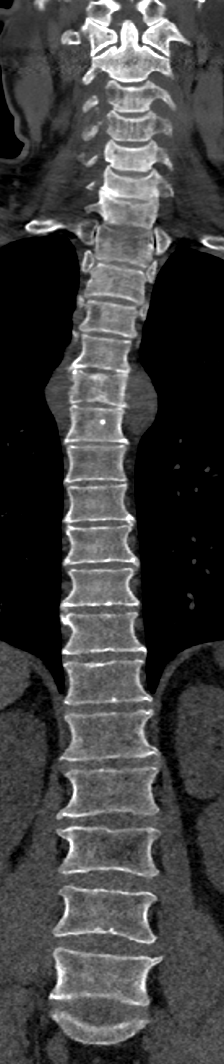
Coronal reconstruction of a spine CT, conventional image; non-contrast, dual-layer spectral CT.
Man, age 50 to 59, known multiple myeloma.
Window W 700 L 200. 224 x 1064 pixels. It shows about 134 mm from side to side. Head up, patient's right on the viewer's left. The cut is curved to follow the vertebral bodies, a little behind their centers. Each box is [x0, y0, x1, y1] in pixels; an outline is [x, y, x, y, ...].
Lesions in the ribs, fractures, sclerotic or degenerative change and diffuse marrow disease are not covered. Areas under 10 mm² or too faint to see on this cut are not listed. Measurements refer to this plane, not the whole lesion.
Vertebrae in view: C1 to L5.
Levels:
C1: [62, 18, 186, 55]
C2: [83, 20, 171, 83]
C3: [83, 80, 173, 111]
C4: [83, 110, 171, 141]
C5: [79, 140, 171, 170]
C6: [86, 166, 173, 199]
C7: [86, 191, 158, 228]
T1: [96, 225, 153, 267]
T2: [84, 263, 145, 303]
T3: [79, 300, 137, 336]
T4: [71, 335, 130, 372]
T5: [69, 371, 127, 405]
T6: [65, 405, 127, 442]
T7: [65, 445, 126, 482]
T8: [64, 485, 132, 522]
T9: [65, 524, 137, 564]
T10: [62, 568, 137, 606]
T11: [62, 612, 145, 654]
T12: [63, 660, 152, 704]
L1: [60, 710, 158, 760]
L2: [57, 767, 158, 818]
L3: [57, 827, 160, 876]
L4: [53, 886, 156, 942]
L5: [50, 948, 161, 1005]
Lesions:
- 11 mm focal osteolytic lesion, at [99, 88, 116, 100]; about 60 HU inside.
- 6 mm focal osteolytic lesion, at [143, 89, 151, 95].
- 9 mm focal osteolytic lesion, at [130, 238, 142, 247].
- 9 mm focal osteolytic lesion, at [91, 305, 100, 319]; about 70 HU inside.
- 6 mm focal osteolytic lesion, at [80, 454, 85, 462].
- 12 mm focal osteolytic lesion, at [127, 835, 142, 850]; about 0 HU inside.